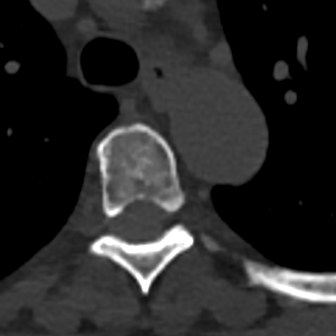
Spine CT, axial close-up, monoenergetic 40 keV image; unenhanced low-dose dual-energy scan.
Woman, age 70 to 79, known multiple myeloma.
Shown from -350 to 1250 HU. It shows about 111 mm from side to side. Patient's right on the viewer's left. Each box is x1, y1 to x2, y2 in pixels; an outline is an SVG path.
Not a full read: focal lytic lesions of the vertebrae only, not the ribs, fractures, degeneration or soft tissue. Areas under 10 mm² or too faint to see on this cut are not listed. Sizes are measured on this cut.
The slice lies in the thoracic spine.
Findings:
No focal lytic lesion is marked on this image.